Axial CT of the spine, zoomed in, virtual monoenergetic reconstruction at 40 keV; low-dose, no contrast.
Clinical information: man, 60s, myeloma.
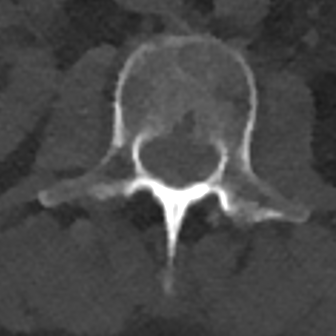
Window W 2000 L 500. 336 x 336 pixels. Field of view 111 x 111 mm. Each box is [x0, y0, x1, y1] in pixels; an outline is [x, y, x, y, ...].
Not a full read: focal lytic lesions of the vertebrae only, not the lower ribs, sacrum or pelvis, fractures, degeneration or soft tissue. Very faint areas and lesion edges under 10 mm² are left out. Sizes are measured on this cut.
Lumbar spine.
Vertebra: [39, 36, 309, 285].
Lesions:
Osteolytic lesion, 11 x 8 mm, at [121, 76, 145, 107]. Osteolytic lesion, 8 x 5 mm, at [233, 92, 249, 114].
Summary: two osteolytic lesions. The largest measures 11 x 8 mm.